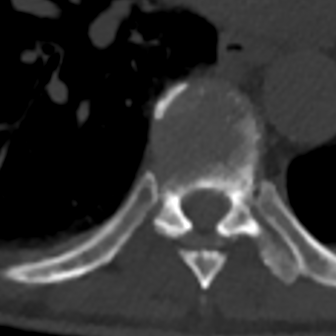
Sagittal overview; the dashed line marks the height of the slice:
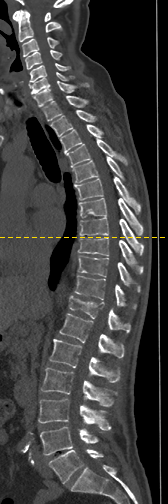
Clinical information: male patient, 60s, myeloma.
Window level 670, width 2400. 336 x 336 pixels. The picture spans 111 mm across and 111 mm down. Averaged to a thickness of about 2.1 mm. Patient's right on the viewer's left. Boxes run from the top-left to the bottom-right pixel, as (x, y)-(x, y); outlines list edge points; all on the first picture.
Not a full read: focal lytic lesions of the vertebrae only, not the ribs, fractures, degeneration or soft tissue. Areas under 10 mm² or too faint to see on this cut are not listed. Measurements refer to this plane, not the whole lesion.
Top picture: transverse CT image centered on the spine, monoenergetic 40 keV image; low-dose, no contrast.
Levels in the slice: T8 and T9.
T9 lies at (155, 105)-(298, 281).
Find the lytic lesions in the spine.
No lytic lesion is recorded on this cut.